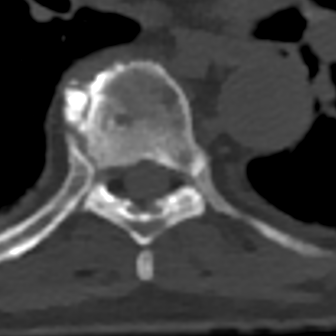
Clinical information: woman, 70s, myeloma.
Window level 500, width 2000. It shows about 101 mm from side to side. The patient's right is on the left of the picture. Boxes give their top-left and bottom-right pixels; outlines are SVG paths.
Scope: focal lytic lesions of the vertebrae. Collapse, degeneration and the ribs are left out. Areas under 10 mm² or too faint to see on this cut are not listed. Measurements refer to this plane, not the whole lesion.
Spine CT, axial close-up, virtual monoenergetic reconstruction at 40 keV; low-dose, no contrast.
Region: thoracic spine.
Findings:
| Finding | Size | Location |
|---|---|---|
| focal lytic lesion | 6 x 3 mm | x1=114 y1=114 x2=132 y2=125 |
| focal lytic lesion | 7 x 4 mm | x1=161 y1=88 x2=175 y2=109 |